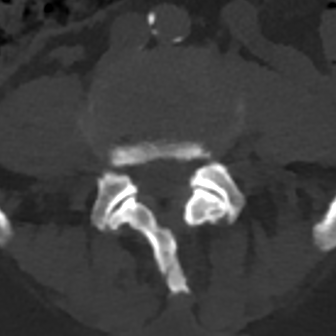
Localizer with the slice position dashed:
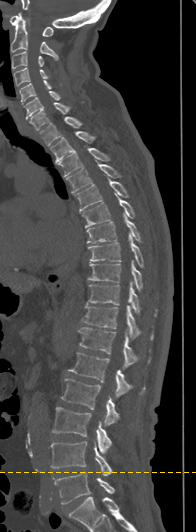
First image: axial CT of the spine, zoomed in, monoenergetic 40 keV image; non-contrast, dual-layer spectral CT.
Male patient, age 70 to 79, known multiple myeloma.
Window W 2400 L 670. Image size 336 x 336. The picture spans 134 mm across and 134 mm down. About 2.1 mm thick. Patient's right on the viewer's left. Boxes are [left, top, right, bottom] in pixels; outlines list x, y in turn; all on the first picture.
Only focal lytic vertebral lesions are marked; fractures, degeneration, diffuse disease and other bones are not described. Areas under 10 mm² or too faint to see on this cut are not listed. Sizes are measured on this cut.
Levels in the slice: L4 and L5.
Recorded lesions:
No lytic lesion is recorded on this cut.